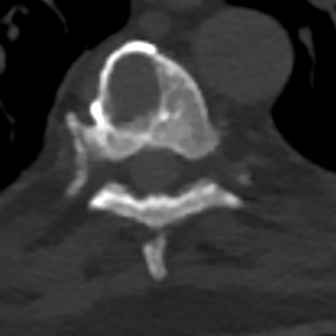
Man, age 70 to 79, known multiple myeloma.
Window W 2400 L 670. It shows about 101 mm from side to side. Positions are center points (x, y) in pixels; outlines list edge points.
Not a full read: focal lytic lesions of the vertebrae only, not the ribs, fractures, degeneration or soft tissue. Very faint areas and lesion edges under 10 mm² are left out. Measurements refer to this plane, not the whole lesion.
Axial CT slice, enlarged on the vertebra, monoenergetic 40 keV image; low-dose, no contrast.
Region: thoracic spine.
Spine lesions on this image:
2.3 x 1.5 cm osteolytic lesion, at center (135, 89).